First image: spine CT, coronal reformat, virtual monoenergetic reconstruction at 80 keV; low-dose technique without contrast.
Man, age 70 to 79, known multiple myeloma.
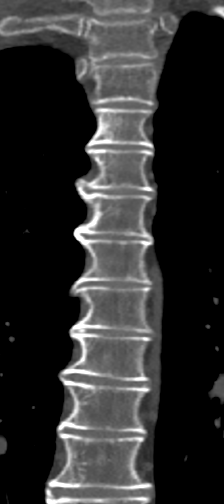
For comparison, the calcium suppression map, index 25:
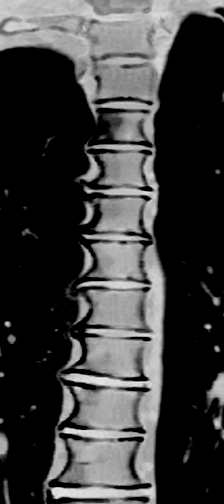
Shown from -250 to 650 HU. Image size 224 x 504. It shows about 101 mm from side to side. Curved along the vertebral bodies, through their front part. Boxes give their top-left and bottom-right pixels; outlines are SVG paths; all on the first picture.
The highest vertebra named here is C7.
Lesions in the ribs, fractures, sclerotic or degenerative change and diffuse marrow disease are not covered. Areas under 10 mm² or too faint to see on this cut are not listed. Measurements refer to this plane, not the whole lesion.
Levels shown: C7 to T11.
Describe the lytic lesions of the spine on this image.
Focal lytic lesion, 1.0 x 0.5 cm, at x1=87 y1=345 x2=105 y2=360. Focal lytic lesion, 0.7 x 0.5 cm, at x1=85 y1=446 x2=96 y2=459.
Summary: two focal lytic lesions. Largest: 1.0 x 0.5 cm.